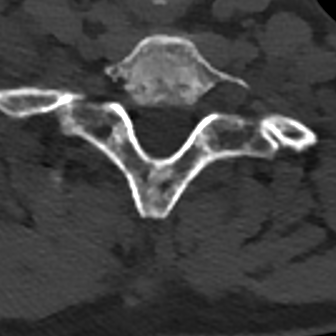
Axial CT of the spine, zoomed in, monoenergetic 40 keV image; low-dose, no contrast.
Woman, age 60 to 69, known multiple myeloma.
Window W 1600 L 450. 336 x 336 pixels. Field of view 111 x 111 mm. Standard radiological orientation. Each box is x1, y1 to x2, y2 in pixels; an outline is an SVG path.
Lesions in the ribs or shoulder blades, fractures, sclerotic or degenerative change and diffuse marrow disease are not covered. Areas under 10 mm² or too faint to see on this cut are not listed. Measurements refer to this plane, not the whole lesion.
Region: cervical and thoracic spine.
Lesions:
- 0.5 x 0.4 cm focal osteolytic lesion, at x1=95 y1=125 x2=109 y2=136.